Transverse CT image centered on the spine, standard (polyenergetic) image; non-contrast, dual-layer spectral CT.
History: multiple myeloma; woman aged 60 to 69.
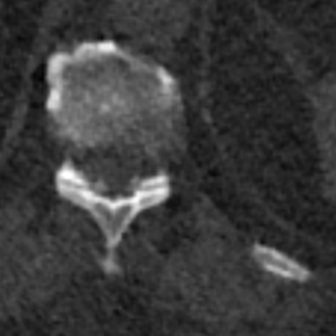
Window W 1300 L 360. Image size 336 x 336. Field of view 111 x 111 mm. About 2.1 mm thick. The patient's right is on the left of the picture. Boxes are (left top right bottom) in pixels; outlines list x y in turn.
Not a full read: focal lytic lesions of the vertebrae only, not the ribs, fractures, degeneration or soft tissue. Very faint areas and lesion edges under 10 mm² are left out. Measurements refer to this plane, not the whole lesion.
Thoracic spine.
Recorded lesions:
No lytic lesion was outlined on this cut.